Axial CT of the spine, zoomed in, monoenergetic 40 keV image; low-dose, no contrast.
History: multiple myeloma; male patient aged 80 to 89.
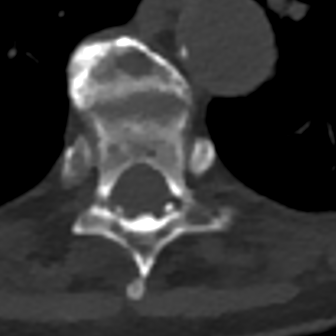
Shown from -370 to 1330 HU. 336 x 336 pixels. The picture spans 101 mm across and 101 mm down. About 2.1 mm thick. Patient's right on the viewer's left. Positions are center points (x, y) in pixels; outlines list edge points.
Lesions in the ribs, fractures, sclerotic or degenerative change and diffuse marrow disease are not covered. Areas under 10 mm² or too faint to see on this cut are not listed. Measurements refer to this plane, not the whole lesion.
The slice lies in the thoracic spine.
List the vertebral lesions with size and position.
1.1 x 0.8 cm focal osteolytic lesion, at center (134, 64). Focal osteolytic lesion, 0.7 x 0.2 cm, at center (144, 150). Focal osteolytic lesion, 0.7 x 0.5 cm, at center (199, 215).
Total: three focal osteolytic lesions. Largest: 1.1 x 0.8 cm.